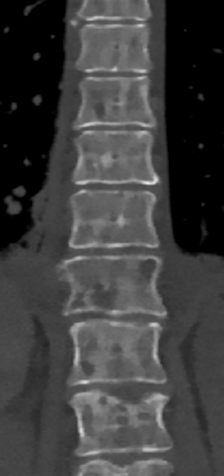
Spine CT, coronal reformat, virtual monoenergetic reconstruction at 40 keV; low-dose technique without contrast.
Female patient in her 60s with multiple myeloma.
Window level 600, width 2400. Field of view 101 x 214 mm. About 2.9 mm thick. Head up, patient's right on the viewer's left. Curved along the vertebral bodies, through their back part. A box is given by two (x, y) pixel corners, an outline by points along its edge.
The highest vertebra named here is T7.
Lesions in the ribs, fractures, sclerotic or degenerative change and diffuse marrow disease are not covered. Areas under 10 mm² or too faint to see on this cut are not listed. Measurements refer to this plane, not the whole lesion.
Vertebrae in view: T7 to L3.
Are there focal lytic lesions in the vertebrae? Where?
Lytic lesion, 7 x 5 mm, at (93, 103)-(105, 117). 7 x 5 mm lytic lesion, at (72, 294)-(83, 306). 12 x 9 mm lytic lesion, at (93, 284)-(113, 307). 10 x 7 mm lytic lesion, at (138, 259)-(155, 279). Lytic lesion, 8 x 5 mm, at (80, 361)-(94, 375).
Total: five lytic lesions. Largest: 12 x 9 mm.